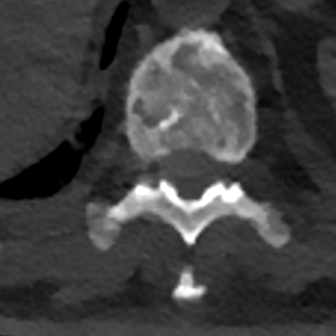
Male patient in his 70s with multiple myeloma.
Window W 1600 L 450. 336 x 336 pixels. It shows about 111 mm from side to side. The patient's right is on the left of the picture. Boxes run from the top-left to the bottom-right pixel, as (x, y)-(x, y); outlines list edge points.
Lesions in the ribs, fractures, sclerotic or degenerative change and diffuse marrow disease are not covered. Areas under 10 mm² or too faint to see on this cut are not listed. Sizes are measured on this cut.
Transverse CT image centered on the spine, 40 keV virtual monoenergetic image; low-dose, no contrast.
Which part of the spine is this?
Region: thoracic spine.
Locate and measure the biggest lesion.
- 1.0 x 0.5 cm lytic lesion, at (133, 99)-(158, 125).